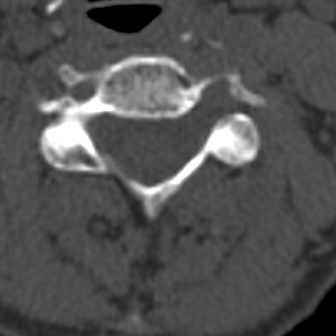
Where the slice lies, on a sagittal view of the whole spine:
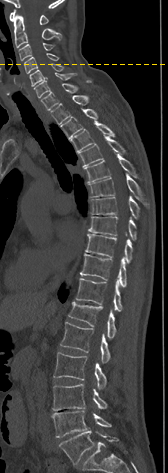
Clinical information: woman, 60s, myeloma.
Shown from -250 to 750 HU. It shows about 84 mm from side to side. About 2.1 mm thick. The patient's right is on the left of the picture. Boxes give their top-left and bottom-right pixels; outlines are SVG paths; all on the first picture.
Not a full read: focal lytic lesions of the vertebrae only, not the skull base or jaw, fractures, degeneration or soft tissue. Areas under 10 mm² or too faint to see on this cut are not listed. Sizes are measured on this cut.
First image: transverse CT image centered on the spine, standard (polyenergetic) image; unenhanced low-dose dual-energy scan.
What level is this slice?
Levels in the slice: C4 and C5.
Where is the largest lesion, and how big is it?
No lytic lesion was outlined on this cut.